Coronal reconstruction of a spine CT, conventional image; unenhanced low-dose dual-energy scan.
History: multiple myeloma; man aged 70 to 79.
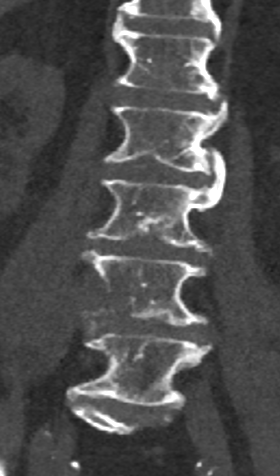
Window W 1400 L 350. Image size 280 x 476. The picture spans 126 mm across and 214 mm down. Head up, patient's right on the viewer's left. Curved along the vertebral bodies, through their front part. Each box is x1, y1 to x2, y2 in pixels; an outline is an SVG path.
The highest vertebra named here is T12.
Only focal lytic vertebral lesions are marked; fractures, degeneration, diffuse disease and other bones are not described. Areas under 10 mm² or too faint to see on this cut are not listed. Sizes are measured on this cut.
Levels shown: T12 to L5.
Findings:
| Finding | Size | Location |
|---|---|---|
| lytic lesion | 7 x 4 mm | x1=173 y1=75 x2=187 y2=83 |
| lytic lesion | 34 x 23 mm, mean about 80 HU | outline M114 263L122 272L131 271L133 281L129 283V289L132 291L137 288H148L153 291L159 288L162 279L158 270L170 264L174 275L172 295L169 299L164 296L150 298L148 304L141 310L137 308L136 298L131 295L127 300L131 311L117 313L108 307V294L112 291L108 270Z |
| lytic lesion | 7 x 5 mm | x1=142 y1=363 x2=155 y2=374 |